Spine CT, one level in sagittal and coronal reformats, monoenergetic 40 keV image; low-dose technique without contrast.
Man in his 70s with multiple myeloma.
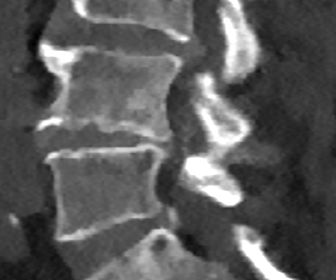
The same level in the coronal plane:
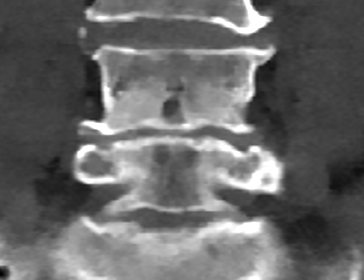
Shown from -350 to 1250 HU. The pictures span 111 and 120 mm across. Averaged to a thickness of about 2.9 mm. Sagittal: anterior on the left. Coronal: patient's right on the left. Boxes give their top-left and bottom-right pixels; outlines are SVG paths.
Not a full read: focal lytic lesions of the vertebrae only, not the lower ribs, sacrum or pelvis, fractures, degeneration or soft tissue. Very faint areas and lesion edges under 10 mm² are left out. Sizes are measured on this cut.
Lumbar spine.
Centered on L5. Neighbors in view: L3 and L4.
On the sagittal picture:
- 9 x 6 mm osteolytic lesion, at x1=133 y1=149 x2=152 y2=174.
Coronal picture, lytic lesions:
9 x 7 mm osteolytic lesion, outline M176 95L177 110L183 120L168 121L162 115L163 105Z.